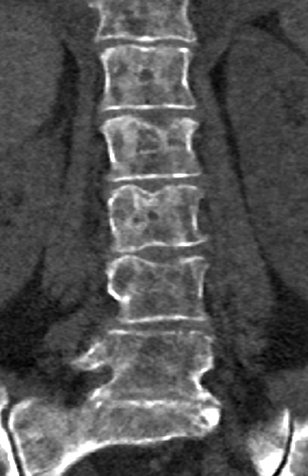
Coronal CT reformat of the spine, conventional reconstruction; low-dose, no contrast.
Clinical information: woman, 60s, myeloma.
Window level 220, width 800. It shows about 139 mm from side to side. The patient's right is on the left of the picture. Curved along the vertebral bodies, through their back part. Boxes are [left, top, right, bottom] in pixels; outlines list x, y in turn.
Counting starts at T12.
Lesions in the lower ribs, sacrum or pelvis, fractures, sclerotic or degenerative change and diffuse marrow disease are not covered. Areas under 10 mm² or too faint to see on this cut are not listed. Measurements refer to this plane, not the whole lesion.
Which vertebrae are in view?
Levels shown: T12 to L5.
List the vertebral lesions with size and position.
5 x 3 mm lytic lesion, at [104, 26, 113, 33].
9 x 6 mm lytic lesion, at [124, 18, 141, 32].
7 x 4 mm lytic lesion, at [112, 87, 122, 100].
5 x 3 mm lytic lesion, at [119, 64, 126, 72].
17 x 5 mm lytic lesion, in 3 parts (size of the first), outline [185, 205, 187, 205, 187, 211, 191, 218, 191, 230, 194, 235, 194, 238, 191, 241, 186, 239, 187, 232, 182, 226, 182, 213, 179, 208, 180, 206], [151, 224, 170, 239] and [149, 212, 157, 218].
12 x 8 mm lytic lesion, at [114, 266, 133, 290].
10 x 6 mm lytic lesion, in 2 parts (size of the first), [143, 293, 158, 314] and [141, 270, 156, 287].
15 x 9 mm lytic lesion, outline [187, 269, 190, 270, 190, 274, 196, 284, 195, 290, 186, 290, 180, 277, 167, 278, 166, 276, 169, 271, 183, 273].
11 x 9 mm lytic lesion, at [140, 338, 162, 357].